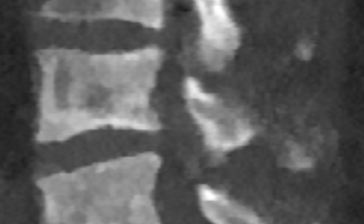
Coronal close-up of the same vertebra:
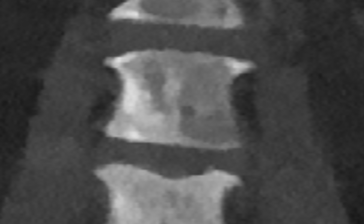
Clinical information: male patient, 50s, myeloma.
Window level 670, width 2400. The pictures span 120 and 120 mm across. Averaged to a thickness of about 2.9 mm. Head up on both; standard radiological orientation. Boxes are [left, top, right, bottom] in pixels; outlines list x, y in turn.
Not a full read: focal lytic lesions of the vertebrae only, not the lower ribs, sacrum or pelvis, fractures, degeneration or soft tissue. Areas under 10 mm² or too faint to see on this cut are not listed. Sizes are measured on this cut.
Two enlarged CT reformats of a vertebra, sagittal then coronal, virtual monoenergetic reconstruction at 40 keV; unenhanced low-dose dual-energy scan.
Lumbar spine.
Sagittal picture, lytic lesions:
- 11 mm osteolytic lesion, at [54, 68, 71, 99].
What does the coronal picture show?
- 12 mm osteolytic lesion, at [142, 68, 166, 101].
- 9 mm osteolytic lesion, at [180, 106, 196, 132].
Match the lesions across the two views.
Sagittal [54, 68, 71, 99] matches coronal [142, 68, 166, 101]; AP 6 mm, transverse 8 mm, craniocaudal 11 mm.